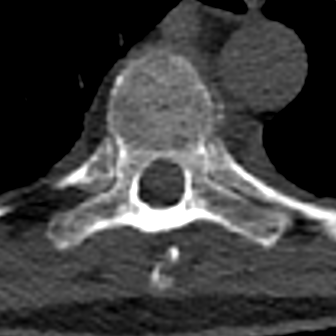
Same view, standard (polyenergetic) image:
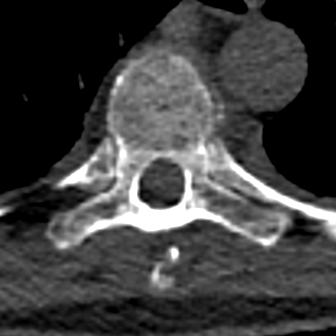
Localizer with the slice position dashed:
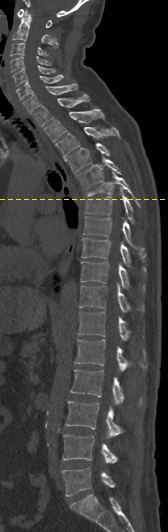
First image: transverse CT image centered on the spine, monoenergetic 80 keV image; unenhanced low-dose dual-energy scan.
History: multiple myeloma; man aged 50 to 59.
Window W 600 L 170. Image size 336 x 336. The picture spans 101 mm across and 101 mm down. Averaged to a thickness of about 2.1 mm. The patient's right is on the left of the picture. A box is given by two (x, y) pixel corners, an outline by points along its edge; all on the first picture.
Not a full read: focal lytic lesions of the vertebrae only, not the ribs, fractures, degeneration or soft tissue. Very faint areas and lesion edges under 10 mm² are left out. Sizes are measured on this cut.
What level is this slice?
The slice cuts parts of T6 and T7.
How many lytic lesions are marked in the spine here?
Two osteolytic lesions.
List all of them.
Osteolytic lesion, 6 mm, at (133, 70)-(153, 84).
Osteolytic lesion, 5 mm, at (172, 135)-(187, 146).